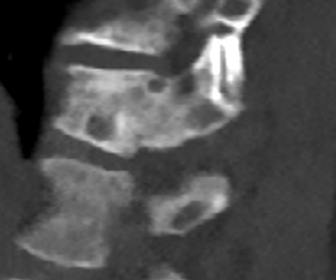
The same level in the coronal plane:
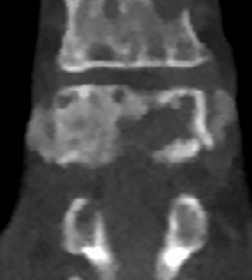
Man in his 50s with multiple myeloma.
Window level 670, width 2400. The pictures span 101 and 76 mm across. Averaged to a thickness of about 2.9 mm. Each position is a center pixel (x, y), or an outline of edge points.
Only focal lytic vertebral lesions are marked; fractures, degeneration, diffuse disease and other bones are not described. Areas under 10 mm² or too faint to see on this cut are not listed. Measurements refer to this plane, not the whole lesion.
Sagittal and coronal CT close-ups of one vertebra, virtual monoenergetic reconstruction at 40 keV; low-dose technique without contrast.
Thoracic and lumbar spine.
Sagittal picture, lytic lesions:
8 by 6 mm focal lytic lesion, outline (92, 116) (101, 117) (111, 124) (111, 133) (106, 138) (98, 138) (90, 133) (87, 125).
5 by 3 mm focal lytic lesion, at center (155, 86).
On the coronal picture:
9 by 5 mm focal lytic lesion, outline (94, 44) (109, 47) (117, 58) (89, 59) (89, 49).
Partly shown focal lytic lesion, at center (110, 9).
7 by 5 mm focal lytic lesion, at center (157, 47).
Partly shown focal lytic lesion, outline (151, 0) (192, 1) (172, 24) (163, 21).
5 by 3 mm focal lytic lesion, at center (65, 101).
18 by 12 mm focal lytic lesion, outline (184, 96) (191, 97) (193, 104) (188, 120) (191, 137) (174, 138) (155, 145) (153, 131) (144, 124) (144, 116) (152, 109) (176, 109) (181, 104) (180, 98).
7 by 4 mm focal lytic lesion, at center (85, 213).
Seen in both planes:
Sagittal center (155, 86) matches coronal center (65, 101); AP 5 mm, transverse 4 mm, craniocaudal 4 mm.